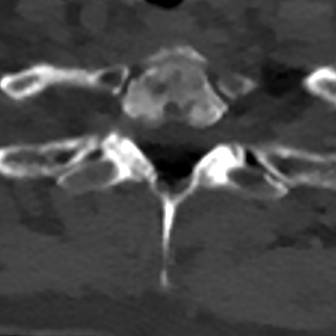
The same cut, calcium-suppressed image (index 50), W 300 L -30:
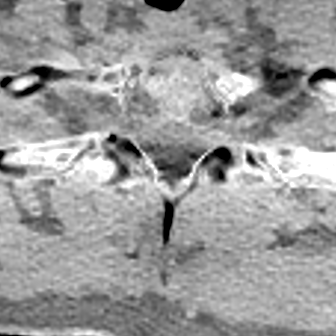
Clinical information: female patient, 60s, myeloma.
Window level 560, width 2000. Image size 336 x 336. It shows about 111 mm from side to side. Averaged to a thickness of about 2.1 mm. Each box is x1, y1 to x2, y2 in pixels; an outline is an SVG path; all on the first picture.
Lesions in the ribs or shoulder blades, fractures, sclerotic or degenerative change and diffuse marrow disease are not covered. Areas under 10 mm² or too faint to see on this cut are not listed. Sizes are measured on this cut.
Top picture: axial CT slice, enlarged on the vertebra, virtual monoenergetic reconstruction at 40 keV; low-dose, no contrast.
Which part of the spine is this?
The slice lies in the cervical and thoracic spine.
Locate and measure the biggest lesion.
- 7 mm osteolytic lesion, at x1=149 y1=80 x2=168 y2=92.